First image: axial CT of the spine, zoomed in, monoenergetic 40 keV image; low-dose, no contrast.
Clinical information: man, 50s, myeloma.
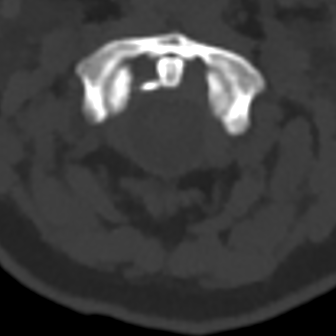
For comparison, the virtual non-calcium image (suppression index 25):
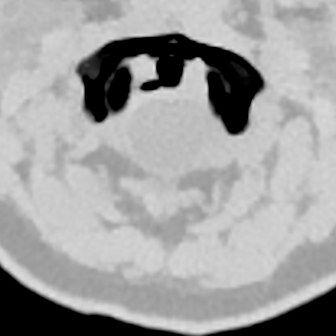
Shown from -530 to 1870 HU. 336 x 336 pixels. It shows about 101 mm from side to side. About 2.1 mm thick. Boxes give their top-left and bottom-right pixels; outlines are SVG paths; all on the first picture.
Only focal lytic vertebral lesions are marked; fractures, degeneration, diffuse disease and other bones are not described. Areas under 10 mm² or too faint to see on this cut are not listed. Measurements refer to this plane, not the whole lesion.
The slice cuts parts of C1 and C2.
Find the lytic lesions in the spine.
No focal lytic lesion is marked on this image.